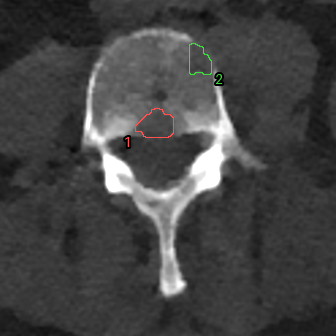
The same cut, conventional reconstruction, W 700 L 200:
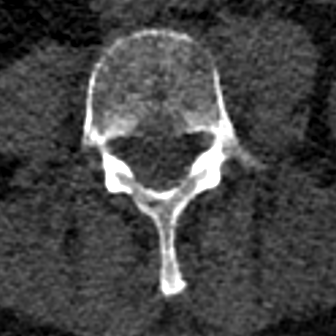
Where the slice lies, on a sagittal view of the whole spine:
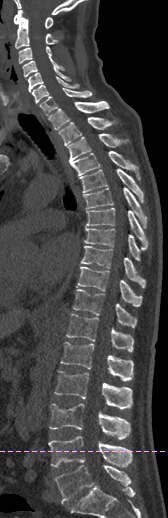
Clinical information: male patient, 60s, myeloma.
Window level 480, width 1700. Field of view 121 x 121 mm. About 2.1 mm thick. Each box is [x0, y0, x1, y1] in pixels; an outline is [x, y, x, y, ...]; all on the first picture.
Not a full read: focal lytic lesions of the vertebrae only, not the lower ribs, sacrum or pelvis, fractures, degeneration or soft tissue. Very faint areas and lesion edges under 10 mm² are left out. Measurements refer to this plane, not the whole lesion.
First image: spine CT, axial close-up, virtual monoenergetic reconstruction at 40 keV; unenhanced low-dose dual-energy scan.
The slice passes through L4.
Vertebra: [82, 28, 258, 296].
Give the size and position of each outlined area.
1. 14 x 10 mm osteolytic lesion, at [136, 109, 172, 136].
2. 12 x 7 mm osteolytic lesion, at [190, 44, 210, 73].